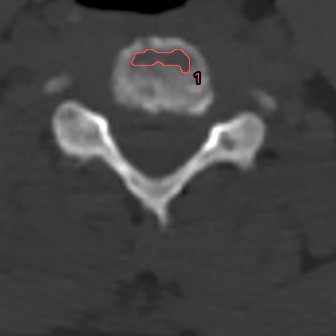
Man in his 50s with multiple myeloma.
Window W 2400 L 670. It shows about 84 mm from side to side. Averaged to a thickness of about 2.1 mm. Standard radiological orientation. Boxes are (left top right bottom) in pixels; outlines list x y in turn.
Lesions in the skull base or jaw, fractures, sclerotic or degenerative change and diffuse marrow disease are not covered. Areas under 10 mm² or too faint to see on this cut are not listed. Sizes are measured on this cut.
Axial CT slice, enlarged on the vertebra, virtual monoenergetic reconstruction at 40 keV; low-dose technique without contrast.
The slice lies in the cervical spine.
Levels in the slice: C4 and C5.
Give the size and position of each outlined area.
1. 14 mm lytic lesion, at (132 50 188 72).